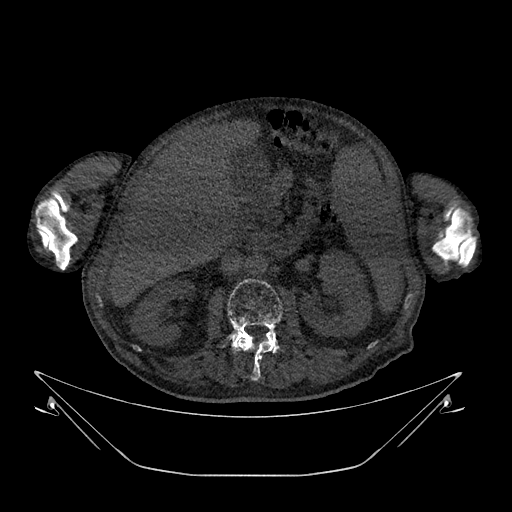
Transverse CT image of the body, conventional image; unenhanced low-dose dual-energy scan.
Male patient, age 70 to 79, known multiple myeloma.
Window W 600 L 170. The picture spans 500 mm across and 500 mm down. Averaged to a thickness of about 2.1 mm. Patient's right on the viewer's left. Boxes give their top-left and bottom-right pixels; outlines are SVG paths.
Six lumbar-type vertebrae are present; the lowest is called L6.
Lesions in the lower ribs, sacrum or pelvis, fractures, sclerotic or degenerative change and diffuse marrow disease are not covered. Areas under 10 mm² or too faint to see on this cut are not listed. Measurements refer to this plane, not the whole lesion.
Region: lumbar spine.
The vertebra's cross-section is at x1=219 y1=279 x2=282 y2=351.
Lesions:
Osteolytic lesion, 10 mm, at x1=255 y1=287 x2=260 y2=295; attenuation near -50 HU. 18 mm osteolytic lesion, seen as 2 separate areas, of which the first was measured, x1=267 y1=296 x2=275 y2=314 and x1=264 y1=296 x2=269 y2=305; attenuation near 0 HU.
Summary: two osteolytic lesions. The largest measures 18 mm.